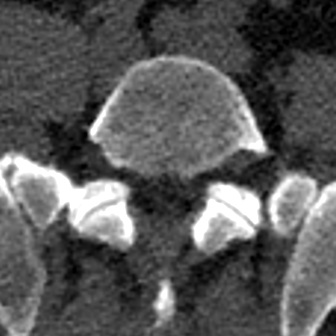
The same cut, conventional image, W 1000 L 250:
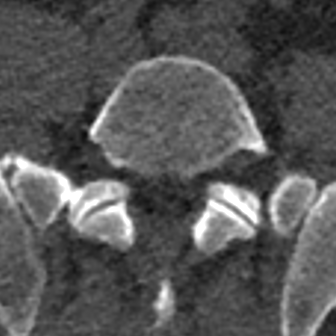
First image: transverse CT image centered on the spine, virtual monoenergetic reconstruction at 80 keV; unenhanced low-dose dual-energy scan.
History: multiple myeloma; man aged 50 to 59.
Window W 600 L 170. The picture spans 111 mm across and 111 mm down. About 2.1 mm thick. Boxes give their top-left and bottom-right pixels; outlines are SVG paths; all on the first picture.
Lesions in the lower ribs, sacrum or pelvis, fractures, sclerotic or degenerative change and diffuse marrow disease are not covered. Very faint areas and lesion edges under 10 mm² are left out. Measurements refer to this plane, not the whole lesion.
The slice lies in the lumbar spine.
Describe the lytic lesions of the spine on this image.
No lytic lesion is recorded on this cut.